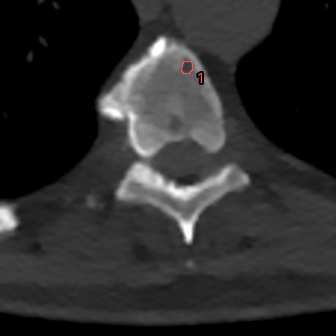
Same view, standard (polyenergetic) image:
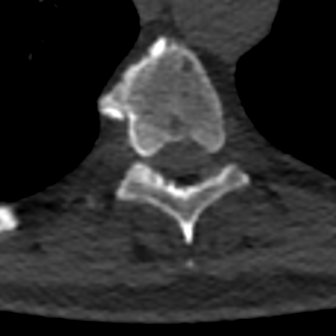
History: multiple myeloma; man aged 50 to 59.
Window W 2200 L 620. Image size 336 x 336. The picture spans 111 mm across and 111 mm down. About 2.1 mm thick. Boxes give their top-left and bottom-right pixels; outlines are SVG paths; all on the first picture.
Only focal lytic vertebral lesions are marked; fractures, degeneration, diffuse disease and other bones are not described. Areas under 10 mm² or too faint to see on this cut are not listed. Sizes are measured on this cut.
Top picture: axial CT slice, enlarged on the vertebra, 40 keV virtual monoenergetic image; unenhanced low-dose dual-energy scan.
The slice lies in the thoracic spine.
The vertebra's cross-section is at x1=112 y1=38 x2=248 y2=241.
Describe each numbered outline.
1. 4 x 3 mm lytic lesion, at x1=182 y1=62 x2=191 y2=72.